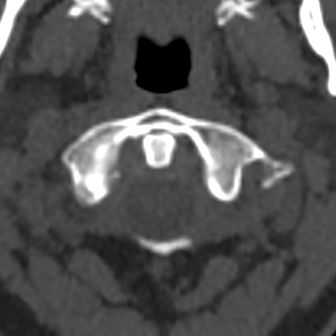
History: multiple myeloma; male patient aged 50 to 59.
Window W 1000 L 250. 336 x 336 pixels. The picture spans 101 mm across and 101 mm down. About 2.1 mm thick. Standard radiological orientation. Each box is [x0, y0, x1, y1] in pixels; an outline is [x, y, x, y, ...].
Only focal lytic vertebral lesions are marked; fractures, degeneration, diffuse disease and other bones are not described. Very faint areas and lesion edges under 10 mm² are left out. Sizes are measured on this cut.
Spine CT, axial close-up, conventional reconstruction; low-dose technique without contrast.
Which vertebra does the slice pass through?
Levels in the slice: C1 and C2.
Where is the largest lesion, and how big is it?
No lytic lesion is recorded on this cut.